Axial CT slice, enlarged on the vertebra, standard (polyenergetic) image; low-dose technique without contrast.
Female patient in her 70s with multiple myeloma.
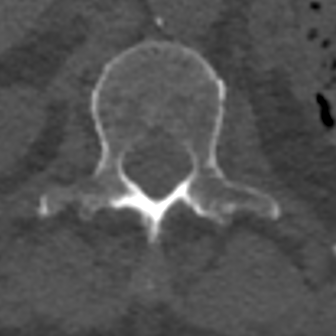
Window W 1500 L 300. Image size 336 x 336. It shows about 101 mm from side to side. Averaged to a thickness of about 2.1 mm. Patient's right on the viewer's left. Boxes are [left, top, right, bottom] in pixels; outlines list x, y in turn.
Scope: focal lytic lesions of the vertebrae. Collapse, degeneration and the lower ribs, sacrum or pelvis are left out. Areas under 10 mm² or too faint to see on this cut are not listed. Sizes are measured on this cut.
The slice lies in the lumbar spine.
Vertebra: [40, 41, 280, 237].
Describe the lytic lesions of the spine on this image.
9 by 8 mm osteolytic lesion, outline [132, 101, 137, 105, 137, 117, 143, 120, 143, 127, 140, 130, 133, 126, 119, 127, 115, 123, 118, 119, 128, 117].
In all, one osteolytic lesion on this image.